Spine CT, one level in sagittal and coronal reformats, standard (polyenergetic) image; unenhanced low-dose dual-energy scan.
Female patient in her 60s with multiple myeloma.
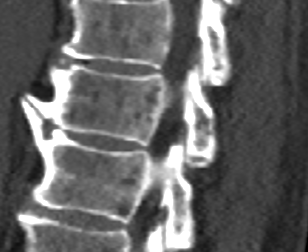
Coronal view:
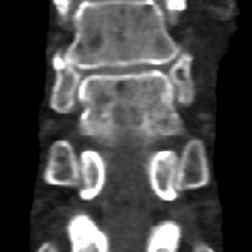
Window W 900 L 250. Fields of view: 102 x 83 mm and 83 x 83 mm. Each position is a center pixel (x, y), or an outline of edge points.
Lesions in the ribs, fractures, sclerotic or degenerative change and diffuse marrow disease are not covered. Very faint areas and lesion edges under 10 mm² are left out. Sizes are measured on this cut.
The pictures show the thoracic spine.
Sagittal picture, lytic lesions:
Focal osteolytic lesion, 5 mm, at center (115, 28).
Focal osteolytic lesion, 4 mm, at center (150, 99).
Focal osteolytic lesion, 6 mm, at center (122, 207).
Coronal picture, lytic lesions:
- Focal osteolytic lesion, 6 mm, at center (94, 42).
- Focal osteolytic lesion, 5 mm, at center (102, 99).
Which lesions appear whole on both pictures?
Sagittal center (150, 99) matches coronal center (102, 99); AP 4 mm, transverse 4 mm, craniocaudal 4 mm.